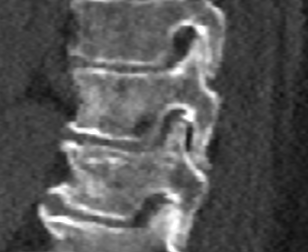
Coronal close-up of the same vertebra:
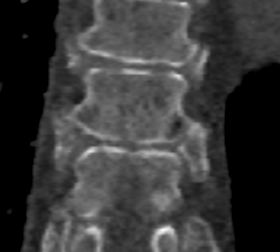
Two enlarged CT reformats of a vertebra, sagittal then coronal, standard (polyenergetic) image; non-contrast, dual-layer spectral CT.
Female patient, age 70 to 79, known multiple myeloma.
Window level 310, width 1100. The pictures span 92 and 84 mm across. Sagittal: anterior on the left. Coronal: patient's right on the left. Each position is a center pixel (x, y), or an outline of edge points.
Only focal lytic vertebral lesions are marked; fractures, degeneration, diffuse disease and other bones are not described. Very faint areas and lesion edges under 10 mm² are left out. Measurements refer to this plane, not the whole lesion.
Region: thoracic spine.
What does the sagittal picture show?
- Focal osteolytic lesion, 0.9 x 0.4 cm, outline (145, 112) (155, 114) (156, 118) (144, 132) (132, 132) (132, 128) (140, 123).
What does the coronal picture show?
- Focal osteolytic lesion, 0.6 x 0.4 cm, at center (177, 124).
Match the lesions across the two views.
Sagittal center (144, 123) matches coronal center (177, 124); AP 7 mm, transverse 4 mm, craniocaudal 7 mm.